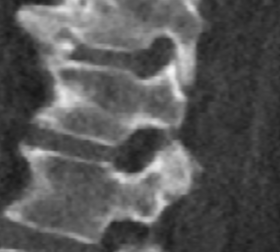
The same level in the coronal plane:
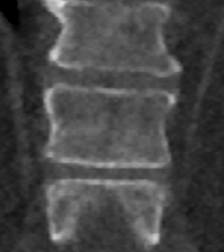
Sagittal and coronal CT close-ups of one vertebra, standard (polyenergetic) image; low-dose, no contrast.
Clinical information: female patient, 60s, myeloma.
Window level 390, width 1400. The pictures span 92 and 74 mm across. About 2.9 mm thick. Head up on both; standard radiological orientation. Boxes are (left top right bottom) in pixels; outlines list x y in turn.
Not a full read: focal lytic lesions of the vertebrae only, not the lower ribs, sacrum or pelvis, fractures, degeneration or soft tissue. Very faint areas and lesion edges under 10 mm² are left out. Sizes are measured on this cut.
Region: thoracic and lumbar spine.
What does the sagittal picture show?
[{"label": "focal lytic lesion", "size": "6 x 4 mm", "location": "(137 4 150 19)"},
{"label": "focal lytic lesion", "size": "8 x 5 mm", "location": "(99 84 115 107)"}]
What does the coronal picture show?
[{"label": "focal lytic lesion", "size": "9 x 6 mm", "location": "(56 100 79 118)"}]
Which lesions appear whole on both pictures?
Sagittal (99 84 115 107) matches coronal (56 100 79 118); AP 5 mm, transverse 8 mm, craniocaudal 8 mm.